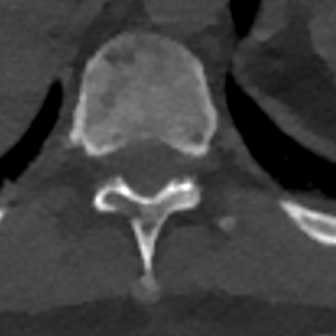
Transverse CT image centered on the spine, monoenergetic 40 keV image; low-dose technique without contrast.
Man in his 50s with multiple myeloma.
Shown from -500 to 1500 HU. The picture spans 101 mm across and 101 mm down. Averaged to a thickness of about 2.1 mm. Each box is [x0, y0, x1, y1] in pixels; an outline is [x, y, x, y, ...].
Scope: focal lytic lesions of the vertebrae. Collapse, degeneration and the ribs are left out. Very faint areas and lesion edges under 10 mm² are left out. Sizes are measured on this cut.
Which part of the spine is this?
Region: thoracic spine.
This is T11.
T11 lies at [70, 35, 231, 283].
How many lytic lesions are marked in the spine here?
One focal osteolytic lesion.
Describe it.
Focal osteolytic lesion, 9 x 4 mm, at [106, 49, 134, 63].